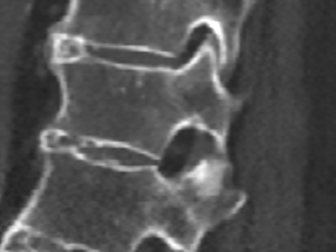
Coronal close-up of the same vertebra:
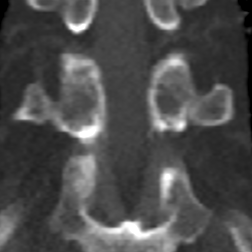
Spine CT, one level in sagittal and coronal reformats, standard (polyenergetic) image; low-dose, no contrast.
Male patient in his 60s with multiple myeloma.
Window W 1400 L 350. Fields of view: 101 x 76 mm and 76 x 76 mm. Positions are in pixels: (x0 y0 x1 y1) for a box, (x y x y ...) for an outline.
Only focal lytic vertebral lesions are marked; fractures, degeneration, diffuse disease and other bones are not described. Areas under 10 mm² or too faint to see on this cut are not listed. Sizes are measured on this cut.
The pictures show the thoracic spine.
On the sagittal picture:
Partly shown focal lytic lesion, at (80 0 136 18).
28 mm focal lytic lesion, outline (84 66 110 70 108 85 116 94 125 91 116 86 122 77 133 77 138 87 146 82 159 82 163 103 143 108 144 122 131 138 118 140 86 134 77 128 80 120 76 116 84 93 80 89).
7 mm focal lytic lesion, at (184 92 206 107).
Partly shown focal lytic lesion, outline (51 154 68 156 78 172 76 182 89 191 98 189 100 169 124 173 124 206 102 210 115 227 127 233 127 242 117 243 109 251 54 232 50 217 44 213 47 179 57 167).
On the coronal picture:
- 6 mm focal lytic lesion, at (157 94 175 109).
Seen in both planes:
The lesion at (184 92 206 107) (sagittal) is the one at (157 94 175 109) (coronal): 7 mm front to back, 6 mm side to side, 5 mm tall.